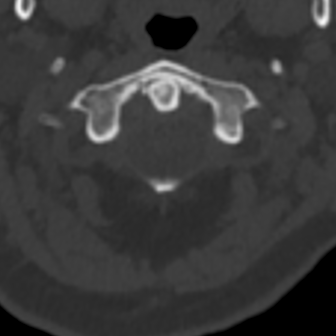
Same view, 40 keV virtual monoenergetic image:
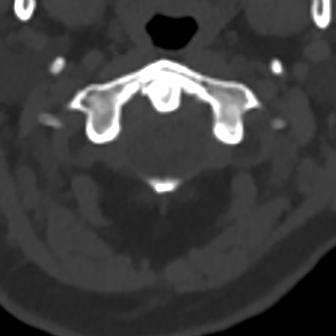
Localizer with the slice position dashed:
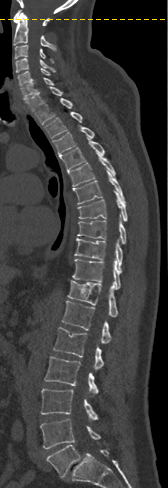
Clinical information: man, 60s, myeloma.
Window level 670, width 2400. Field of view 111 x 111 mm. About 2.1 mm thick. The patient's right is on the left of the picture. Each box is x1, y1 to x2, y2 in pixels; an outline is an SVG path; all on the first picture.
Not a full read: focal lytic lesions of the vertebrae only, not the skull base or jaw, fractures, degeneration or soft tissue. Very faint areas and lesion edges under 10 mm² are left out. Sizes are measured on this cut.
First image: transverse CT image centered on the spine, conventional reconstruction; low-dose, no contrast.
The slice cuts parts of C1 and C2.
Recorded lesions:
No lytic lesion is recorded on this cut.